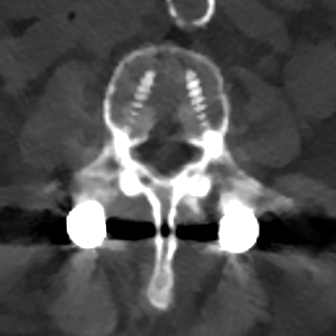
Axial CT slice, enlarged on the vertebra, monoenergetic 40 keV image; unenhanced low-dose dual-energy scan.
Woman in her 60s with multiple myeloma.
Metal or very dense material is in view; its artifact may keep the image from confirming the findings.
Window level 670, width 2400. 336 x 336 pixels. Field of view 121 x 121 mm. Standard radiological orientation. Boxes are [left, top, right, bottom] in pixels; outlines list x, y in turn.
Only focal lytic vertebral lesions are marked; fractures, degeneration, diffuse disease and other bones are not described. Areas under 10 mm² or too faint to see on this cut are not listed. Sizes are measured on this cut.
Region: lumbar spine.
This is L3.
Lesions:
No focal lytic lesion is marked on this image.